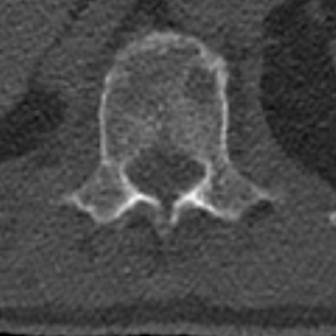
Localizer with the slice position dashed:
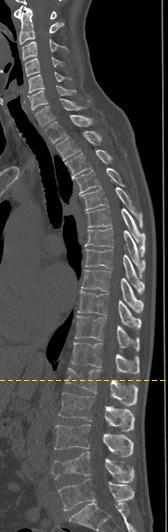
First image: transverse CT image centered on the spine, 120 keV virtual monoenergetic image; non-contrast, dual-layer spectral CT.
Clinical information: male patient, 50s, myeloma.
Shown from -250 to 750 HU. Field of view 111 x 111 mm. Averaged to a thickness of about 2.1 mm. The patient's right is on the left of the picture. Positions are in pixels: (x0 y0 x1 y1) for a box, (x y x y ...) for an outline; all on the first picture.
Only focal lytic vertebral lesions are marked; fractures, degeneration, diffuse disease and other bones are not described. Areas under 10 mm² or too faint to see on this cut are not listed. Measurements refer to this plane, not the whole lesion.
The slice passes through L1.
The vertebra's cross-section is at (61 32 281 224).
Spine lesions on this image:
Lytic lesion, 18 mm, seen as 3 separate areas, of which the first was measured, outline (132 58 135 58 137 71 144 68 148 88 163 97 154 109 142 101 137 106 128 108 126 104 114 103 111 99 111 90 118 80 120 80 120 87 127 84 126 80 131 74), (153 44 197 84) and (184 64 214 104).